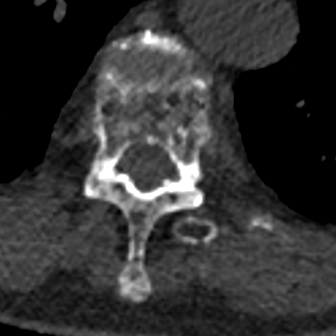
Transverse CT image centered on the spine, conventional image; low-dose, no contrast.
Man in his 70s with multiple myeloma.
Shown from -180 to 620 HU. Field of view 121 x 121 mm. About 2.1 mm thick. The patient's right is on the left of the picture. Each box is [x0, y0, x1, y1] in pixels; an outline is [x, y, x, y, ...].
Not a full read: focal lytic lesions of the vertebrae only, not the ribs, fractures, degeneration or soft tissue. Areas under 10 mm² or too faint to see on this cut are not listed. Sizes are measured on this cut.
The slice lies in the thoracic spine.
The vertebra's cross-section is at [84, 71, 210, 300].
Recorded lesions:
7 x 5 mm osteolytic lesion, at [102, 99, 116, 116]. Osteolytic lesion, 10 x 3 mm, seen as 4 separate areas, of which the first was measured, [183, 134, 193, 159], [167, 93, 179, 105], [183, 115, 192, 127] and [188, 96, 198, 107].
In all, two osteolytic lesions on this image. Largest: 10 x 3 mm.